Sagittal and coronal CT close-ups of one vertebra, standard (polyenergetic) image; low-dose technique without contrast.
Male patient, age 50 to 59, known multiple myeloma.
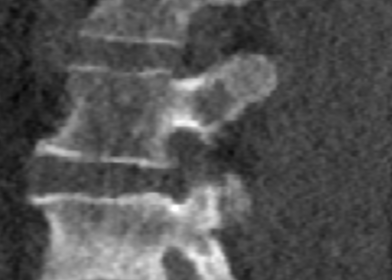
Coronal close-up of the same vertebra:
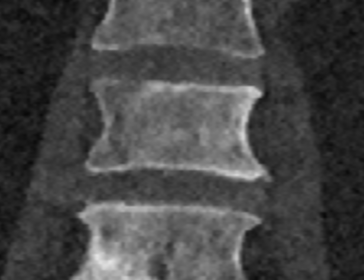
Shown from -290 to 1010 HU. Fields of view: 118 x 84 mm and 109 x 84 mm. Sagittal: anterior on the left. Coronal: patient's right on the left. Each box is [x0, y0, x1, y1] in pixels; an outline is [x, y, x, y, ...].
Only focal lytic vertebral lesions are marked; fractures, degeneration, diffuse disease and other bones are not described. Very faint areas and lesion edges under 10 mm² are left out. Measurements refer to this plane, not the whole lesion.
Lumbar spine.
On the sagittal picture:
Lytic lesion, 11 by 4 mm, outline [89, 115, 100, 125, 100, 133, 103, 136, 100, 149, 91, 146, 94, 136, 88, 123].
Lytic lesion, 7 by 4 mm, at [120, 104, 142, 118].
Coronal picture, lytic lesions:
Lytic lesion, 5 by 4 mm, at [112, 111, 124, 125].
Lytic lesion, partly visible, at [153, 258, 169, 279].
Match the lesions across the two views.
The lesion at [120, 104, 142, 118] (sagittal) is the one at [112, 111, 124, 125] (coronal): 7 mm front to back, 4 mm side to side, 4 mm tall.